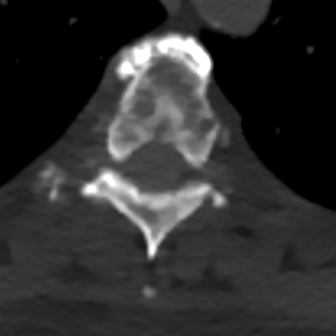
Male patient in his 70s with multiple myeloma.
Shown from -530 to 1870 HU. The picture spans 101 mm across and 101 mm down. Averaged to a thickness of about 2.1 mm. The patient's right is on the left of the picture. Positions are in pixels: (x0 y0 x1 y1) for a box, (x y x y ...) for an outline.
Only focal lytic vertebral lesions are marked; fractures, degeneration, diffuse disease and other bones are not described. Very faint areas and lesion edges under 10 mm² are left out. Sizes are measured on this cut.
Spine CT, axial close-up, virtual monoenergetic reconstruction at 40 keV; low-dose, no contrast.
Region: thoracic spine.
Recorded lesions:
8 x 6 mm focal lytic lesion, at (133 89 153 117).
14 x 7 mm focal lytic lesion, outline (162 60 172 64 173 71 180 81 189 87 188 94 180 95 168 85 161 84 156 76 148 74 148 71).
6 x 3 mm focal lytic lesion, at (200 119 212 136).